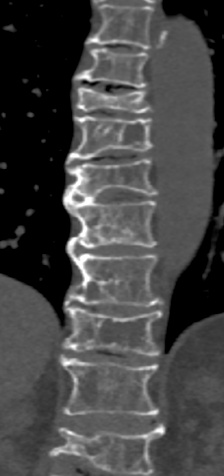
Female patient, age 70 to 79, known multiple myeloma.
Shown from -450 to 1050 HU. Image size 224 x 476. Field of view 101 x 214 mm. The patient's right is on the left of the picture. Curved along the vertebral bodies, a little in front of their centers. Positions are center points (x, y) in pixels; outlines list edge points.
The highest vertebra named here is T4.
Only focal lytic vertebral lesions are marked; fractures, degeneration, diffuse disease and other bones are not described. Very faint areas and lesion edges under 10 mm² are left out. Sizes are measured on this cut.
Spine CT, coronal reformat, conventional image; non-contrast, dual-layer spectral CT.
The image shows T4 to L1.
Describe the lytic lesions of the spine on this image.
14 x 7 mm lytic lesion, seen as 2 separate areas, of which the first was measured, outline (140, 12) (143, 12) (146, 15) (145, 25) (140, 31) (140, 37) (136, 40) (132, 40) (126, 34) (135, 26) (135, 14) and center (117, 24). Lytic lesion, 10 x 7 mm, at center (101, 66). 12 x 8 mm lytic lesion, at center (132, 134). 13 x 10 mm lytic lesion, seen as 2 separate areas, of which the first was measured, center (131, 175) and center (111, 176). Lytic lesion, 6 x 5 mm, at center (93, 223). 8 x 7 mm lytic lesion, seen as 3 separate areas, of which the first was measured, center (92, 290), center (104, 271) and center (135, 288). Lytic lesion, 29 x 13 mm, at center (113, 332). Lytic lesion, 16 x 8 mm, at center (88, 386). Lytic lesion, 7 x 3 mm, at center (94, 450). 14 x 8 mm lytic lesion, at center (133, 454).
Total: ten lytic lesions. Largest: 29 x 13 mm.